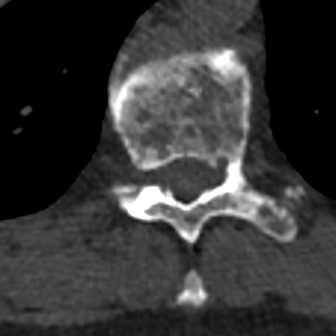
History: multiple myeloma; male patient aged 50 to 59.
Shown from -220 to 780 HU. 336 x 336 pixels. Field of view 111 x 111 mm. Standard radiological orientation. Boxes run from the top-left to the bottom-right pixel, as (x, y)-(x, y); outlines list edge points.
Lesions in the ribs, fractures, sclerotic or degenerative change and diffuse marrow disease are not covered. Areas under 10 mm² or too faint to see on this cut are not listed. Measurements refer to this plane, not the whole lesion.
Axial CT slice, enlarged on the vertebra, conventional reconstruction; unenhanced low-dose dual-energy scan.
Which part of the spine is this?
Thoracic spine.
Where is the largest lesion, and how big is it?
16 x 14 mm osteolytic lesion, outline (194, 69) (223, 86) (229, 100) (223, 102) (216, 98) (207, 105) (207, 110) (203, 114) (185, 114) (188, 107) (202, 98) (202, 87) (193, 74).
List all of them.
- 5 x 4 mm osteolytic lesion, at (137, 109)-(151, 122).
- 12 x 10 mm osteolytic lesion, at (140, 124)-(173, 156).
- 16 x 14 mm osteolytic lesion, outline (194, 69) (223, 86) (229, 100) (223, 102) (216, 98) (207, 105) (207, 110) (203, 114) (185, 114) (188, 107) (202, 98) (202, 87) (193, 74).
- 7 x 5 mm osteolytic lesion, at (202, 127)-(219, 147).